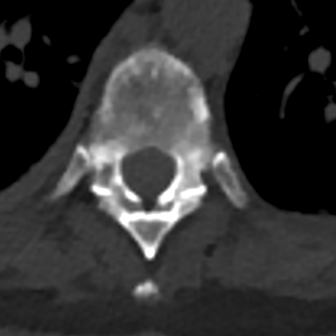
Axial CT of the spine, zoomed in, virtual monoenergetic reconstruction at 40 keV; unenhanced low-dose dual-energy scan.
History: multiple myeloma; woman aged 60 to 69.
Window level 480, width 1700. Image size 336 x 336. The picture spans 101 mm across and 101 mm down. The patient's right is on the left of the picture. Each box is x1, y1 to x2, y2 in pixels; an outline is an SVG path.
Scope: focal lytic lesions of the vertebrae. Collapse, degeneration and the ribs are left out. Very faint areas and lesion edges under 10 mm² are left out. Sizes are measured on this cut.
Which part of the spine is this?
The slice lies in the thoracic spine.
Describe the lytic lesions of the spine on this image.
No focal lytic lesion is marked on this image.